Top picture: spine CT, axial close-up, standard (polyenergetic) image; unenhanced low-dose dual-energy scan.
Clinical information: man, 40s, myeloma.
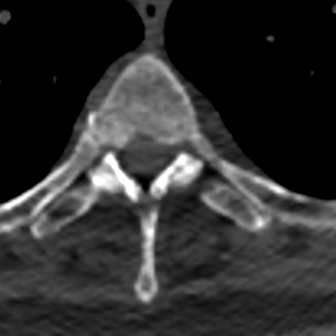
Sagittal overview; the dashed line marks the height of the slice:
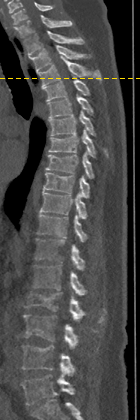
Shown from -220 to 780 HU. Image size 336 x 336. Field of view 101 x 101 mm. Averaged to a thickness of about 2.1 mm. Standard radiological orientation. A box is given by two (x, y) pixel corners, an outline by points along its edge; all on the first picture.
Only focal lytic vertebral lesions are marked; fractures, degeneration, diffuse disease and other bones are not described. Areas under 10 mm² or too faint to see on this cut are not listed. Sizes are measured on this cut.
The slice cuts parts of T3 and T4.
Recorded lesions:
No lytic lesion is recorded on this cut.